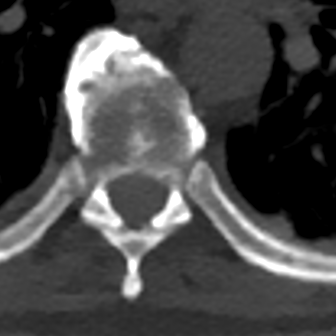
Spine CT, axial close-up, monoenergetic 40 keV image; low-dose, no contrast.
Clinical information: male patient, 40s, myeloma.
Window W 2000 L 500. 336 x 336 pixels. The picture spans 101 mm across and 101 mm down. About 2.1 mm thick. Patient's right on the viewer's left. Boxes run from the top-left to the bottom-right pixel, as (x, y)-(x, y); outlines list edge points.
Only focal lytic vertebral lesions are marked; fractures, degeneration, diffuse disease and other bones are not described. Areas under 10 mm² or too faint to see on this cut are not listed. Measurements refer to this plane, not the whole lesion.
Region: thoracic spine.
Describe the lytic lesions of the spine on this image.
No focal lytic lesion is marked on this image.